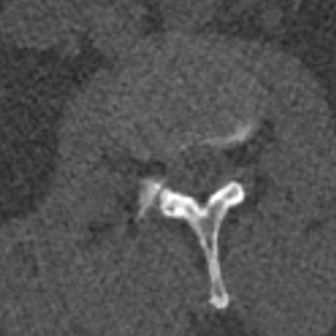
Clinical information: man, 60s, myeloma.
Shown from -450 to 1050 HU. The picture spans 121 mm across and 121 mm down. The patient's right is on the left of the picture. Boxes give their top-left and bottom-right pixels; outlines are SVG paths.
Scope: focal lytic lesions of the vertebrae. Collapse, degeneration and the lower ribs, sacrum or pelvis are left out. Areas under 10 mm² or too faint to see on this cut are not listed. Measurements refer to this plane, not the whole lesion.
Spine CT, axial close-up, standard (polyenergetic) image; low-dose technique without contrast.
Lumbar spine.
Vertebra: x1=158 y1=127 x2=249 y2=307.
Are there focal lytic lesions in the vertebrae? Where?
No focal lytic lesion is marked on this image.